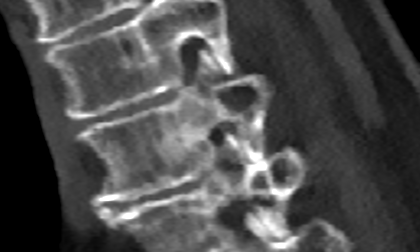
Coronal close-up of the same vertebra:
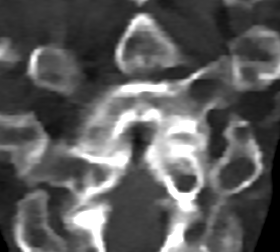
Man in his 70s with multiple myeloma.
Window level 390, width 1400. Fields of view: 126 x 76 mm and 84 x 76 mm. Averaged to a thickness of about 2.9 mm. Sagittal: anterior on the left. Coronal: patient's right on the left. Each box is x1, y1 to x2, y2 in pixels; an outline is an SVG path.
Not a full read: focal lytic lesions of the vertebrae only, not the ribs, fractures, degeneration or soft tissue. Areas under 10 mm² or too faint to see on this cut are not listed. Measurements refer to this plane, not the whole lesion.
Spine CT, one level in sagittal and coronal reformats, virtual monoenergetic reconstruction at 40 keV; low-dose technique without contrast.
Region: thoracic spine.
The pictures are centered on T8. Also in view: T6, T7, T9 and T10.
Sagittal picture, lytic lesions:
[{"label": "lytic lesion", "size": "partly shown", "location": "x1=68 y1=0 x2=102 y2=10"},
{"label": "lytic lesion", "size": "5 x 4 mm", "location": "x1=116 y1=41 x2=132 y2=53"},
{"label": "lytic lesion", "size": "7 x 6 mm", "location": "x1=234 y1=86 x2=255 y2=105"}]
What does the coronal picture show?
[{"label": "lytic lesion", "size": "7 x 6 mm", "location": "x1=194 y1=79 x2=212 y2=98"},
{"label": "lytic lesion", "size": "5 x 4 mm", "location": "x1=177 y1=175 x2=192 y2=188"}]
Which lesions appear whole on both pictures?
Sagittal x1=234 y1=86 x2=255 y2=105 matches coronal x1=194 y1=79 x2=212 y2=98; AP 6 mm, transverse 6 mm, craniocaudal 6 mm.